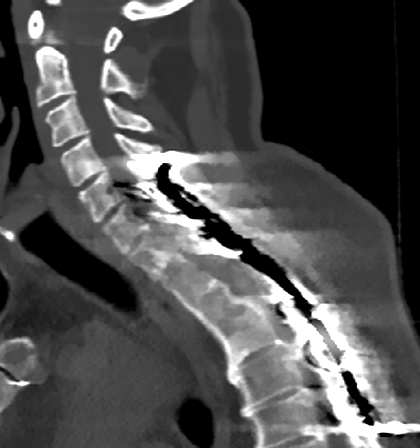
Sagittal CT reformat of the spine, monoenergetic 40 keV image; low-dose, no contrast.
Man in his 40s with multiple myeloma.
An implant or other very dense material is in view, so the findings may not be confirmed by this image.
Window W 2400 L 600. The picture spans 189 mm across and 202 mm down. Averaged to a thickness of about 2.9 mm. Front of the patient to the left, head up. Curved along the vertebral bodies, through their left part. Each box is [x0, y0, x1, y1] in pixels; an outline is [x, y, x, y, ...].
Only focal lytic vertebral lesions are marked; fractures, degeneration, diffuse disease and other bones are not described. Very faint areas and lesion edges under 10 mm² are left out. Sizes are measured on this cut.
Levels shown: C1 to T6.
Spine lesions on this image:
[{"label": "lytic lesion", "size": "6 mm", "location": "[247, 377, 254, 388]"}]